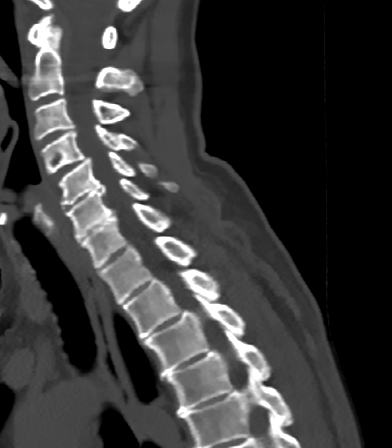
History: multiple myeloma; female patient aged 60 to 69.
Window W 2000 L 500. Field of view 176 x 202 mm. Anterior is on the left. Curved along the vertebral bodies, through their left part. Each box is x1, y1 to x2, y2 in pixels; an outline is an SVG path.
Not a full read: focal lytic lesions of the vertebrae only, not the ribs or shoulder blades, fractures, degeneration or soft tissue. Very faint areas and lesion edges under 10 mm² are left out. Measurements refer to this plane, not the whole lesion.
Sagittal CT reformat of the spine, 40 keV virtual monoenergetic image; unenhanced low-dose dual-energy scan.
The image shows C1 to T6.
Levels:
C1: x1=28 y1=18 x2=117 y2=47; C2: x1=28 y1=22 x2=142 y2=99; C3: x1=34 y1=98 x2=129 y2=139; C4: x1=42 y1=125 x2=136 y2=173; C5: x1=59 y1=152 x2=155 y2=203; C6: x1=65 y1=178 x2=175 y2=239; C7: x1=81 y1=204 x2=169 y2=267; T1: x1=100 y1=236 x2=194 y2=302; T2: x1=123 y1=269 x2=219 y2=337; T3: x1=143 y1=296 x2=245 y2=373; T4: x1=165 y1=332 x2=270 y2=412; T5: x1=180 y1=371 x2=292 y2=447; T6: x1=231 y1=417 x2=300 y2=447
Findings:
| Finding | Size | Location |
|---|---|---|
| lytic lesion | 5 x 3 mm | x1=53 y1=153 x2=60 y2=163 |